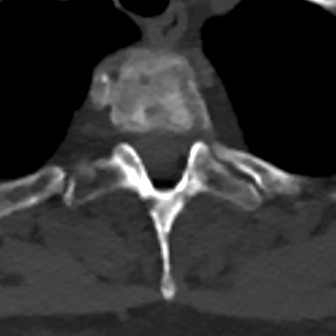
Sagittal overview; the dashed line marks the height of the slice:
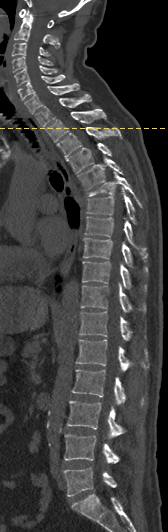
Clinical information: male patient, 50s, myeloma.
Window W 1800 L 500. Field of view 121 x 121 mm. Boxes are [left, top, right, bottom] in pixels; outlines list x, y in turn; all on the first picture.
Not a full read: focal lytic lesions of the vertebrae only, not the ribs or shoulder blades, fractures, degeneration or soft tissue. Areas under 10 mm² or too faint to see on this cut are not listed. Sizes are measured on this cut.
First image: axial CT of the spine, zoomed in, monoenergetic 40 keV image; low-dose, no contrast.
The slice cuts parts of T2 and T3.
Spine lesions on this image:
1.1 x 0.5 cm focal lytic lesion, seen as 2 separate areas, of which the first was measured, [187, 104, 203, 131] and [180, 75, 194, 100].
Total: one focal lytic lesion.